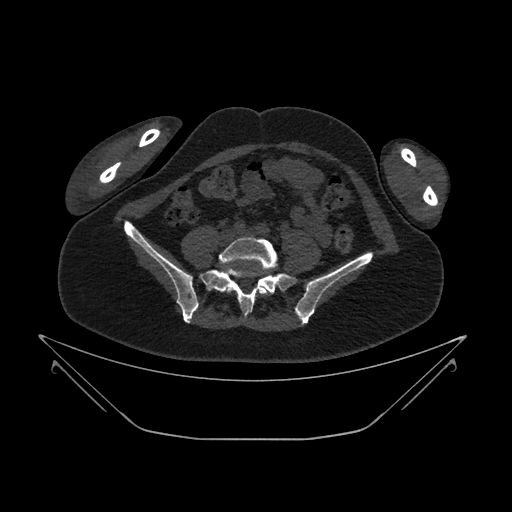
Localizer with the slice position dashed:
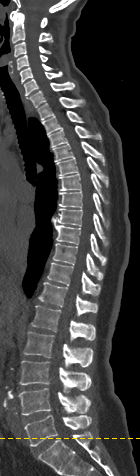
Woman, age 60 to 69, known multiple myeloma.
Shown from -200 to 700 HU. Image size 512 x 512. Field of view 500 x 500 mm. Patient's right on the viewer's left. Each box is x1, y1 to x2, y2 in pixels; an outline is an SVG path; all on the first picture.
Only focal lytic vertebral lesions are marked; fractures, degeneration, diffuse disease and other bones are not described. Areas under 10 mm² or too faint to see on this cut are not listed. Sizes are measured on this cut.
First image: CT, axial slice, full field of view, conventional reconstruction; low-dose, no contrast.
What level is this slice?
The slice passes through L5.
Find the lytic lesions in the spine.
No lytic lesion was outlined on this cut.